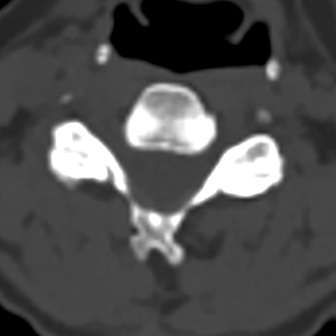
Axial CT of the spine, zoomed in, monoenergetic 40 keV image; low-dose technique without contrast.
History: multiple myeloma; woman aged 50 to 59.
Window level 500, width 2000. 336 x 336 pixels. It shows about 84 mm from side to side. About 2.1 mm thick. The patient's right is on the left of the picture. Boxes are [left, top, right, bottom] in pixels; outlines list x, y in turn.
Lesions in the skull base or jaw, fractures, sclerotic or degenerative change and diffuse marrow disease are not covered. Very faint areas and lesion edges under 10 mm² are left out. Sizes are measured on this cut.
Region: cervical spine.
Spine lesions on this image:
No lytic lesion is recorded on this cut.